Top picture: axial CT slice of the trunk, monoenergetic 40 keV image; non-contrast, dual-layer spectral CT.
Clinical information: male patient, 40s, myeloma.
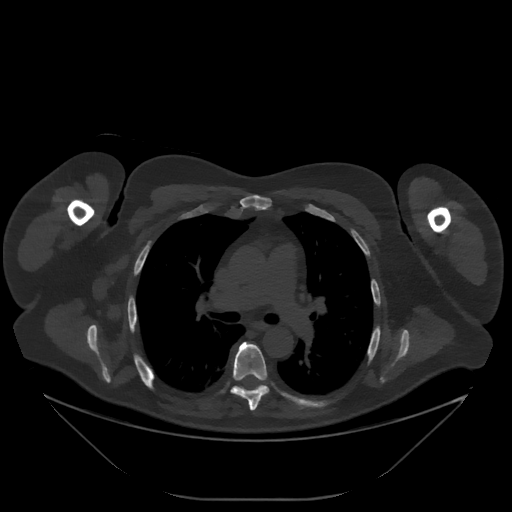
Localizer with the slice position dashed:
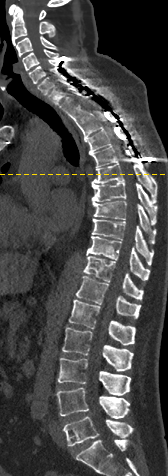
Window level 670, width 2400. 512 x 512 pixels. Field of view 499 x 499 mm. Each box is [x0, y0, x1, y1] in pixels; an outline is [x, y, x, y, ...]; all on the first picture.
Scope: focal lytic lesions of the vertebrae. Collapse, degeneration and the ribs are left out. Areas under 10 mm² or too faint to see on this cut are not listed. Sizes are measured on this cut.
Level: T6.
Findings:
No lytic lesion is recorded on this cut.